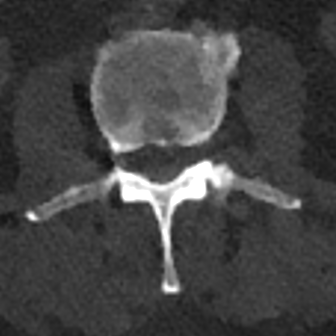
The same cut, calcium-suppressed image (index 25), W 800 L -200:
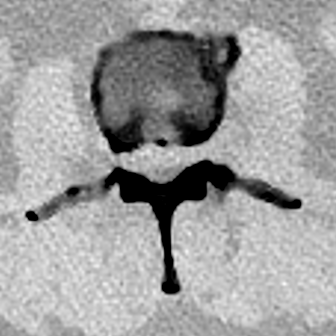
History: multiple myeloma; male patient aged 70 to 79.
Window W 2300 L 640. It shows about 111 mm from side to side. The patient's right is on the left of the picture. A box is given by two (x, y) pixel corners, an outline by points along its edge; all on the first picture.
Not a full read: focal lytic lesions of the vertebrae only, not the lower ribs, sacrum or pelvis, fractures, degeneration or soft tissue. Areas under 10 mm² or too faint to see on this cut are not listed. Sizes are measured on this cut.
First image: transverse CT image centered on the spine, monoenergetic 40 keV image; low-dose technique without contrast.
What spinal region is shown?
Region: lumbar spine.
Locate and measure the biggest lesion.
No lytic lesion is recorded on this cut.